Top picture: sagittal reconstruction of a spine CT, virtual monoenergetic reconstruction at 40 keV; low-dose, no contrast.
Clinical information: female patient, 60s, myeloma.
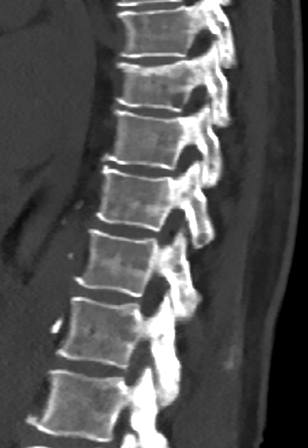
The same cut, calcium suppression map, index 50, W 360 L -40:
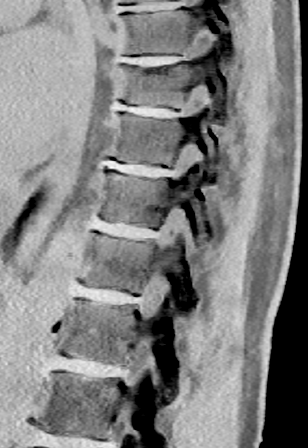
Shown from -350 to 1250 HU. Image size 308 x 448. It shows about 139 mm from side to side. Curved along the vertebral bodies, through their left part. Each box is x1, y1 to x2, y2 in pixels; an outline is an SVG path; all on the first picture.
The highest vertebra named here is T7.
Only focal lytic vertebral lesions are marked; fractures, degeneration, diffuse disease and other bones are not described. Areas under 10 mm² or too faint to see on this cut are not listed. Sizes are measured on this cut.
Vertebrae in view: T7 to L3.
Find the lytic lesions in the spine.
Focal osteolytic lesion, 7 mm, at x1=171 y1=93 x2=182 y2=106.
In all, one focal osteolytic lesion on this image.